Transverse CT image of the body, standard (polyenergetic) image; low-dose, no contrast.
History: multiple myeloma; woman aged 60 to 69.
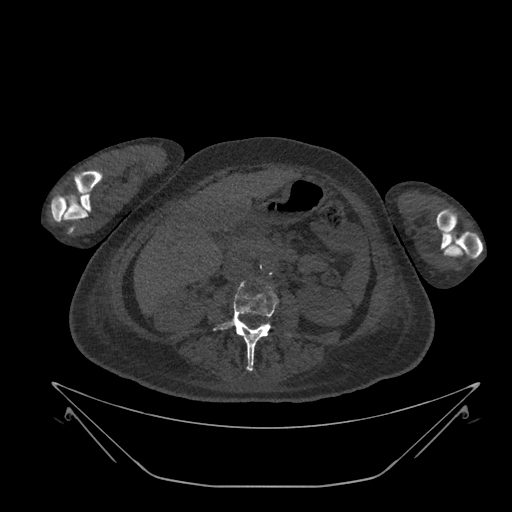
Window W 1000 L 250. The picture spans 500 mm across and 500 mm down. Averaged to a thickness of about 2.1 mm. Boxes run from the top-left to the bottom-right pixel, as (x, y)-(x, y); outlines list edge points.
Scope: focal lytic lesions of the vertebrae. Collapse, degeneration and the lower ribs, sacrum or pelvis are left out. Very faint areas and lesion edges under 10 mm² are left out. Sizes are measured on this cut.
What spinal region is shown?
Region: lumbar spine.
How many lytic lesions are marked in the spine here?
One focal osteolytic lesion.
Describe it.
Focal osteolytic lesion, 23 mm, seen as 4 separate areas, of which the first was measured, (241, 282)-(264, 296), (266, 296)-(272, 312), (235, 298)-(247, 306) and (251, 299)-(262, 310).